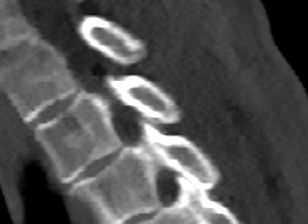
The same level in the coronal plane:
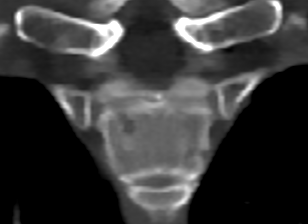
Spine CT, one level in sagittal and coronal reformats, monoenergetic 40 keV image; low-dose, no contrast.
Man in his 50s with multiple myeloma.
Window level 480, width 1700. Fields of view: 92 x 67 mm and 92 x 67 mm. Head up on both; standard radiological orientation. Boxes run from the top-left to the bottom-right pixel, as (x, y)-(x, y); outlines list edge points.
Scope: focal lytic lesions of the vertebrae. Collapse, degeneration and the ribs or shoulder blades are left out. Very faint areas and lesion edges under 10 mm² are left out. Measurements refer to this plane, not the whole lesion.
Region: cervical and thoracic spine.
Centered on T2. Neighbors in view: C7, T1, T3 and T4.
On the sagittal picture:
Lytic lesion, 6 x 4 mm, at (62, 116)-(79, 130).
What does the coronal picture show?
5 x 3 mm lytic lesion, at (122, 118)-(132, 133).
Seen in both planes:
Sagittal (62, 116)-(79, 130) matches coronal (122, 118)-(132, 133); AP 5 mm, transverse 3 mm, craniocaudal 5 mm.